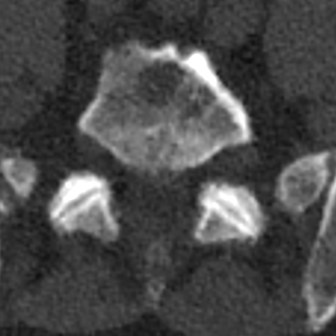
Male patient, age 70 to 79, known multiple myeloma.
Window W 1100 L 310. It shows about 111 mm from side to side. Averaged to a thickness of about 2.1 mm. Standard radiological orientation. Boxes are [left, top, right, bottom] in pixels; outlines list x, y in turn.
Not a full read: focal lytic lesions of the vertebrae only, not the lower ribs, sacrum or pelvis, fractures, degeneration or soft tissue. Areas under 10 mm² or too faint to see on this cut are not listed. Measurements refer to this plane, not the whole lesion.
Spine CT, axial close-up, monoenergetic 80 keV image; non-contrast, dual-layer spectral CT.
The slice lies in the lumbar spine.
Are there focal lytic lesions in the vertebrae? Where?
| Finding | Size | Location |
|---|---|---|
| focal lytic lesion | 17 by 13 mm | [136, 64, 182, 104] |
| focal lytic lesion | 11 by 7 mm | [186, 87, 212, 116] |